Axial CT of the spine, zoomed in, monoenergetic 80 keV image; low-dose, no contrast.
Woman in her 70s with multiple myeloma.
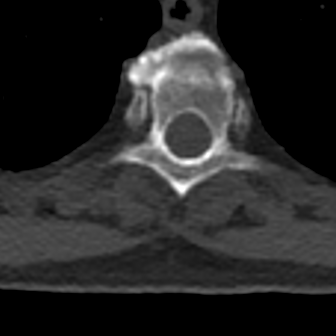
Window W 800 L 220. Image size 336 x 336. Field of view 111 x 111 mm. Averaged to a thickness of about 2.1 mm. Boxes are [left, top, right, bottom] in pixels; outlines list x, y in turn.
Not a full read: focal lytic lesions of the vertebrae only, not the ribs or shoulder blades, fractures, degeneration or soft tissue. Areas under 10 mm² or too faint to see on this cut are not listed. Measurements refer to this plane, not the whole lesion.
Region: thoracic spine.
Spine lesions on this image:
No lytic lesion was outlined on this cut.